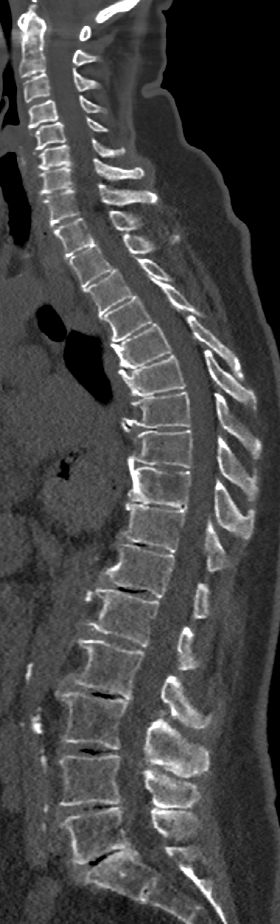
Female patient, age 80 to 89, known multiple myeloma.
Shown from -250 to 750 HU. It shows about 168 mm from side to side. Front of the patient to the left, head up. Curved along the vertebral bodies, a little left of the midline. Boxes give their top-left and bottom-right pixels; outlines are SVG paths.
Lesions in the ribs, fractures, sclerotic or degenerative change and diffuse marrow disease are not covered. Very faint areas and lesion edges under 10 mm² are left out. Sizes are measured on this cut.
Spine CT, sagittal reformat, conventional image; non-contrast, dual-layer spectral CT.
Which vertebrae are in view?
The image shows C1 to L5.
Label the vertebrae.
C1: x1=18 y1=8 x2=91 y2=41
C2: x1=20 y1=11 x2=98 y2=76
C3: x1=23 y1=69 x2=98 y2=102
C4: x1=28 y1=95 x2=106 y2=128
C5: x1=35 y1=117 x2=108 y2=149
C6: x1=39 y1=138 x2=124 y2=169
C7: x1=40 y1=158 x2=144 y2=193
T1: x1=44 y1=184 x2=156 y2=225
T2: x1=54 y1=211 x2=137 y2=256
T3: x1=70 y1=235 x2=153 y2=287
T4: x1=84 y1=259 x2=169 y2=315
T5: x1=103 y1=278 x2=196 y2=340
T6: x1=111 y1=316 x2=243 y2=378
T7: x1=118 y1=350 x2=254 y2=407
T8: x1=123 y1=392 x2=259 y2=457
T9: x1=124 y1=428 x2=257 y2=499
T10: x1=127 y1=465 x2=254 y2=538
T11: x1=123 y1=504 x2=233 y2=571
T12: x1=104 y1=545 x2=209 y2=618
L1: x1=87 y1=589 x2=193 y2=669
L2: x1=74 y1=639 x2=209 y2=727
L3: x1=59 y1=693 x2=209 y2=776
L4: x1=59 y1=755 x2=200 y2=808
L5: x1=62 y1=808 x2=198 y2=863
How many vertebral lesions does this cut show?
Six focal lytic lesions.
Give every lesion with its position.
5 mm focal lytic lesion, at x1=49 y1=150 x2=52 y2=158.
11 mm focal lytic lesion, at x1=142 y1=471 x2=156 y2=483.
15 mm focal lytic lesion, at x1=159 y1=475 x2=183 y2=493.
7 mm focal lytic lesion, at x1=106 y1=667 x2=117 y2=669.
6 mm focal lytic lesion, at x1=73 y1=704 x2=82 y2=713.
8 mm focal lytic lesion, at x1=69 y1=759 x2=81 y2=767.